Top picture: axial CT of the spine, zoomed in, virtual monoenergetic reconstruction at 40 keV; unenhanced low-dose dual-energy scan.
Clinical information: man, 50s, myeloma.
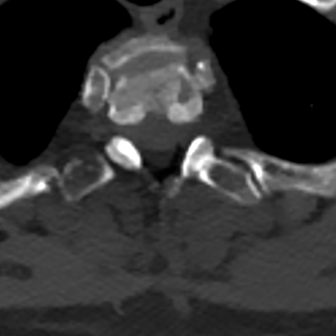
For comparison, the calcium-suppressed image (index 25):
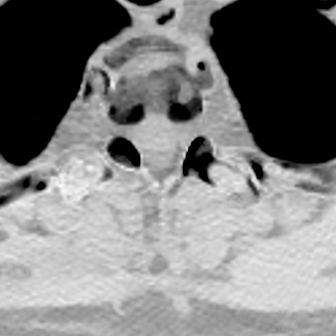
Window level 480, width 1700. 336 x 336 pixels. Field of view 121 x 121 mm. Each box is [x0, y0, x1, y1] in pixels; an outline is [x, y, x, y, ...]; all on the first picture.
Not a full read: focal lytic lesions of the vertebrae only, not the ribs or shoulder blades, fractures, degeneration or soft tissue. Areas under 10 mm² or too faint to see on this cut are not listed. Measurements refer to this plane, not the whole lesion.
The slice lies in the thoracic spine.
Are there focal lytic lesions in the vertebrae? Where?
[{"label": "lytic lesion", "size": "9 mm", "location": "[178, 79, 191, 102]"}]